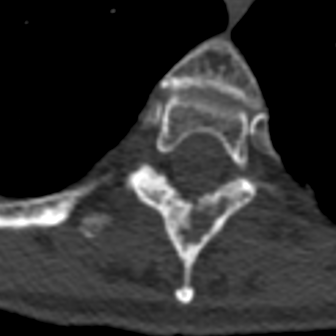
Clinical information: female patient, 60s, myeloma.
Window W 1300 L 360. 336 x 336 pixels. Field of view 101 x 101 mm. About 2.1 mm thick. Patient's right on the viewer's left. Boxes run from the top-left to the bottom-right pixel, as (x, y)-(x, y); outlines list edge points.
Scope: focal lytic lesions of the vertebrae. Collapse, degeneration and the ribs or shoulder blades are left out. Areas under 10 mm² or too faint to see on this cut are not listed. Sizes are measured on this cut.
Axial CT of the spine, zoomed in, conventional image; low-dose, no contrast.
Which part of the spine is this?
The slice lies in the thoracic spine.
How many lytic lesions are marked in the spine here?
Two osteolytic lesions.
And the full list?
9 mm osteolytic lesion, at (205, 52)-(230, 70).
16 mm osteolytic lesion, outline (223, 201) (224, 209) (211, 219) (208, 227) (199, 236) (193, 239) (185, 236) (185, 229) (190, 224) (193, 213) (214, 209).